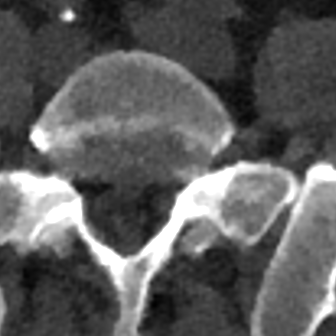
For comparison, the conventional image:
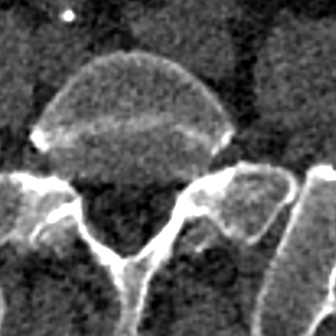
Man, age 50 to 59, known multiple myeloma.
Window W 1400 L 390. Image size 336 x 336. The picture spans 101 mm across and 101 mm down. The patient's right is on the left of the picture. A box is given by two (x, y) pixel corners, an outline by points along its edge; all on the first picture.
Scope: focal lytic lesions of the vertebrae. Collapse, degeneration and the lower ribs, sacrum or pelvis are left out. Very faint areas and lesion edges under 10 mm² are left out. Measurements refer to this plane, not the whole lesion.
First image: spine CT, axial close-up, monoenergetic 40 keV image; unenhanced low-dose dual-energy scan.
Lumbar spine.
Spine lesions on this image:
No focal lytic lesion is marked on this image.